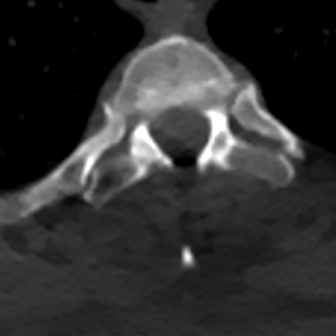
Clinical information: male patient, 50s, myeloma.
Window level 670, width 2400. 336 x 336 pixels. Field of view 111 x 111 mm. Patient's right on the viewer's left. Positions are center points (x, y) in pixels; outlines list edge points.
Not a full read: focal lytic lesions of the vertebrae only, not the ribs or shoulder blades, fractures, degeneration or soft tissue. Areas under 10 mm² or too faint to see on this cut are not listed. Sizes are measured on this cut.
Transverse CT image centered on the spine, 40 keV virtual monoenergetic image; unenhanced low-dose dual-energy scan.
The slice lies in the thoracic spine.
The slice cuts parts of T2 and T3.
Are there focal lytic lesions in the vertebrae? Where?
No lytic lesion was outlined on this cut.